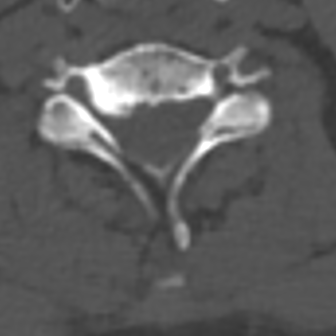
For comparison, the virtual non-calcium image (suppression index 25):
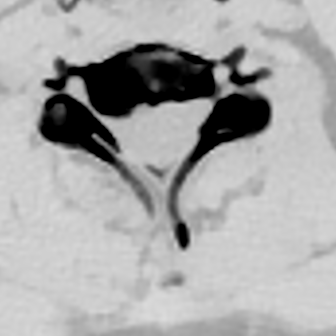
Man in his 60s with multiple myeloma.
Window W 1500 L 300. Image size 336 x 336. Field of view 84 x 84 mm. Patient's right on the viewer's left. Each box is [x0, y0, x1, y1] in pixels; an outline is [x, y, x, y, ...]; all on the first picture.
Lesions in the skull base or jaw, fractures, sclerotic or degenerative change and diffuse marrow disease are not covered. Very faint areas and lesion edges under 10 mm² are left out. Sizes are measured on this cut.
Top picture: transverse CT image centered on the spine, conventional image; unenhanced low-dose dual-energy scan.
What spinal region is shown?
Region: cervical spine.
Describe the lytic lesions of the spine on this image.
No lytic lesion was outlined on this cut.